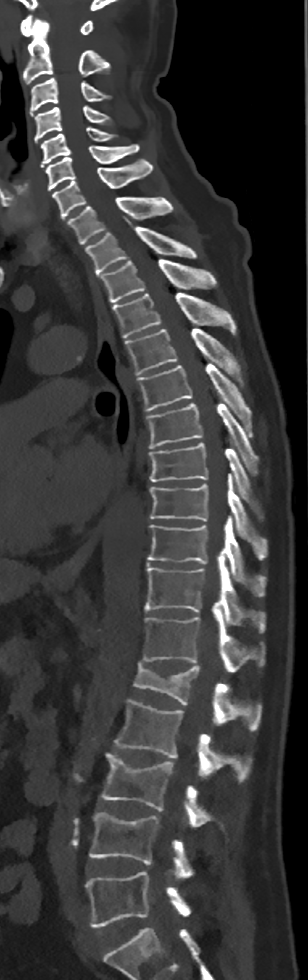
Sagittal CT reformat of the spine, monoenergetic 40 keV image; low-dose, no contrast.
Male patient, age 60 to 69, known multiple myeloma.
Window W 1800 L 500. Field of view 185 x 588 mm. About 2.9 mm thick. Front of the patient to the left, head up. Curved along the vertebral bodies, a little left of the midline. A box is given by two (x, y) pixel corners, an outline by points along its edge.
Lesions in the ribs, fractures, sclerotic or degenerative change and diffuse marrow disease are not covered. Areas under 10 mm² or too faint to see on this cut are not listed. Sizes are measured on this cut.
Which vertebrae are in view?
Levels shown: C1 to L5.
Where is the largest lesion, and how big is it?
Lytic lesion, 16 x 8 mm, at (118, 781)-(143, 796).
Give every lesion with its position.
Lytic lesion, 5 x 4 mm, at (144, 301)-(150, 308).
Lytic lesion, 8 x 5 mm, at (138, 357)-(145, 369).
Lytic lesion, 6 x 5 mm, at (149, 395)-(156, 403).
Lytic lesion, 6 x 4 mm, at (165, 468)-(171, 475).
Lytic lesion, 14 x 7 mm, at (156, 530)-(167, 553).
Lytic lesion, 5 x 4 mm, at (155, 590)-(162, 598).
Lytic lesion, 6 x 4 mm, at (180, 687)-(186, 694).
Lytic lesion, 16 x 8 mm, at (118, 781)-(143, 796).
Lytic lesion, 10 x 6 mm, at (133, 890)-(142, 904).